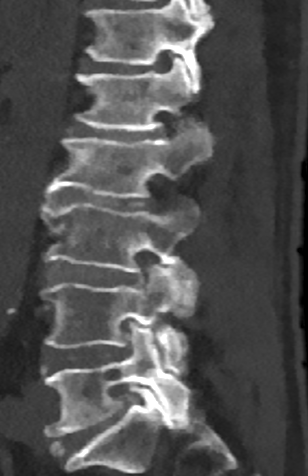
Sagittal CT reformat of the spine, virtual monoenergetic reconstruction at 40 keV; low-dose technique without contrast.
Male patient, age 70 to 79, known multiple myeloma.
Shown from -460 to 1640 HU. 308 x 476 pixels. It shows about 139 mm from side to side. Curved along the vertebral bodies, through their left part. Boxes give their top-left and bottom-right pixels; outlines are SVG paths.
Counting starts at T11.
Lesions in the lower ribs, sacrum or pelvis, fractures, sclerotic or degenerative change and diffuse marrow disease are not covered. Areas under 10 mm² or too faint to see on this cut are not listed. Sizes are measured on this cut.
The image shows T11 to L5.
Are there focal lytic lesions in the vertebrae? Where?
Focal lytic lesion, 9 x 5 mm, at x1=170 y1=26 x2=189 y2=36.
Focal lytic lesion, 20 x 9 mm, outline M111 369H117L120 372V375L114 379H106L102 376H98L96 379L100 383V392L94 397L84 396L82 390L84 388V383L89 379V375L93 373L100 375Z.